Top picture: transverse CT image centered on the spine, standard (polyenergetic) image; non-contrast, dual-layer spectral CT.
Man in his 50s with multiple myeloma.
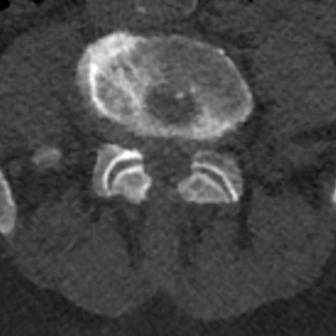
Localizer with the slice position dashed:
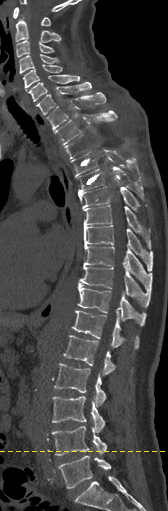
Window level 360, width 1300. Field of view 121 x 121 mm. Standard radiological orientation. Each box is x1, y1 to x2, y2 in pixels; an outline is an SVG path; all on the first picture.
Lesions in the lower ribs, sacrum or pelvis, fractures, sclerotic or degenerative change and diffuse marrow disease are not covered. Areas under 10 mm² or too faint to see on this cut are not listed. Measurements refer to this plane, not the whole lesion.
Levels in the slice: L4 and L5.
The vertebra's cross-section is at x1=78 y1=32 x2=251 y2=202.
Lesions:
No focal lytic lesion is marked on this image.